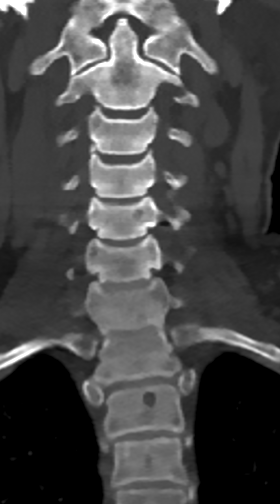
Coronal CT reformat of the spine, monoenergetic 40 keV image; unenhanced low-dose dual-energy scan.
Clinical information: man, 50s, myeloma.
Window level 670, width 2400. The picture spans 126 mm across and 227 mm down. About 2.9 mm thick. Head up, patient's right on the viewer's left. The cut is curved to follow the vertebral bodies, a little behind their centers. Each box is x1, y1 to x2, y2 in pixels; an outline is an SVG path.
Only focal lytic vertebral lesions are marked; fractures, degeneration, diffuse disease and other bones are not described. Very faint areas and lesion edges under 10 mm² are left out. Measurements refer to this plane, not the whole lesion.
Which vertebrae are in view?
Vertebrae in view: C1 to T4.
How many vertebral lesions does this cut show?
Two osteolytic lesions.
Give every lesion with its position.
- Osteolytic lesion, 9 mm, at x1=152 y1=291 x2=168 y2=304.
- Osteolytic lesion, 7 mm, at x1=143 y1=393 x2=155 y2=406.